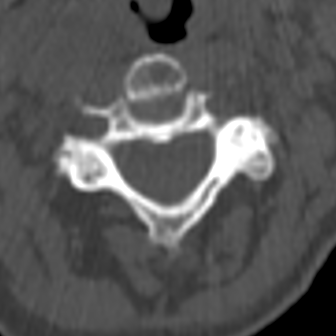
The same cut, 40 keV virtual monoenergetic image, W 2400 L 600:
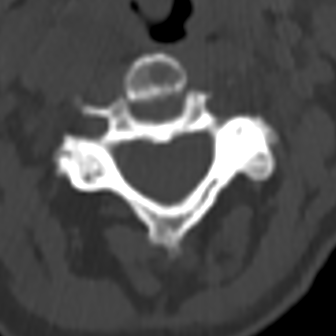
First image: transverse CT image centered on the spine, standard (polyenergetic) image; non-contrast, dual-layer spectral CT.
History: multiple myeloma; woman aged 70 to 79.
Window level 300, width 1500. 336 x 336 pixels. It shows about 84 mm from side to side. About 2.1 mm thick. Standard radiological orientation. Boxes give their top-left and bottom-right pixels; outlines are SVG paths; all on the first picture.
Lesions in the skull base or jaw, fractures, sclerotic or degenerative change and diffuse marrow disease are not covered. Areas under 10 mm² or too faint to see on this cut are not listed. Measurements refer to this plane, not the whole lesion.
The slice lies in the cervical spine.
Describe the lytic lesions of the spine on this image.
Focal lytic lesion, 8 x 5 mm, at x1=149 y1=62 x2=178 y2=83.
Summary: one focal lytic lesion.